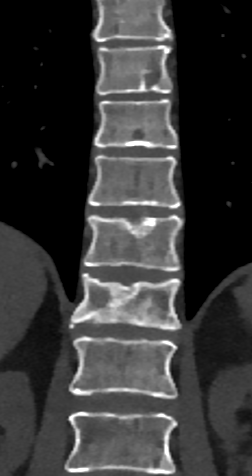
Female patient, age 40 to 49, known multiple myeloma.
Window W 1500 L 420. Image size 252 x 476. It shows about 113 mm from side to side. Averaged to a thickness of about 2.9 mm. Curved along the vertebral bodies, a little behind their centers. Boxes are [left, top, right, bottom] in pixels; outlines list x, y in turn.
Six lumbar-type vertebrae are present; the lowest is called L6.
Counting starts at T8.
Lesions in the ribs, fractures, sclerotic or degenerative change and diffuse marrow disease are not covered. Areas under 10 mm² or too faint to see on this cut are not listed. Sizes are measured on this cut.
Spine CT, coronal reformat, monoenergetic 40 keV image; non-contrast, dual-layer spectral CT.
Vertebrae in view: T8 to L3.
Vertebrae:
T8: [93, 0, 170, 40]
T9: [95, 46, 170, 94]
T10: [93, 99, 177, 147]
T11: [89, 155, 179, 207]
T12: [82, 215, 183, 269]
L1: [71, 274, 179, 329]
L2: [69, 337, 176, 397]
L3: [65, 412, 176, 472]
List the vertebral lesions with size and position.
17 mm osteolytic lesion, at [145, 55, 161, 90]. 6 mm osteolytic lesion, at [132, 130, 144, 138]. 7 mm osteolytic lesion, at [134, 171, 139, 185]. 6 mm osteolytic lesion, at [153, 456, 159, 467].
In all, four osteolytic lesions on this image. Largest: 17 mm.